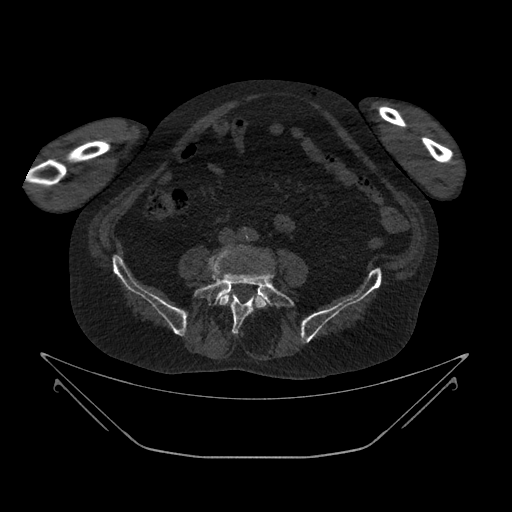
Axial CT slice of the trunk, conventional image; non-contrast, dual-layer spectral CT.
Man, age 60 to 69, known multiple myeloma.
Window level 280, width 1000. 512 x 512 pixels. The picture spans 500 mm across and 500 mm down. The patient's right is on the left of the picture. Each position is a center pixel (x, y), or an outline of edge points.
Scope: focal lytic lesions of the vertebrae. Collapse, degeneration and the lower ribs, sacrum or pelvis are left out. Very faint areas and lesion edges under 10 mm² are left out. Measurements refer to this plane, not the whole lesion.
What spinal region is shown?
The slice lies in the lumbar spine.
Levels in the slice: L4 and L5.
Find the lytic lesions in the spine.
No focal lytic lesion is marked on this image.